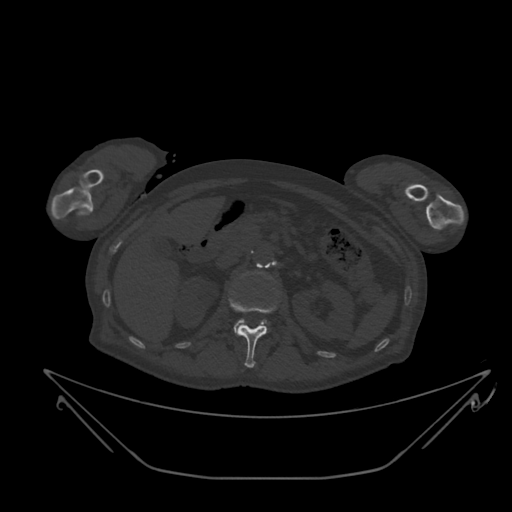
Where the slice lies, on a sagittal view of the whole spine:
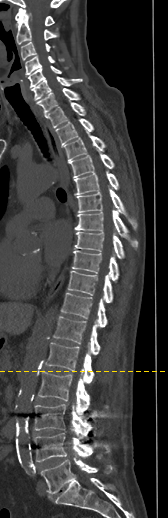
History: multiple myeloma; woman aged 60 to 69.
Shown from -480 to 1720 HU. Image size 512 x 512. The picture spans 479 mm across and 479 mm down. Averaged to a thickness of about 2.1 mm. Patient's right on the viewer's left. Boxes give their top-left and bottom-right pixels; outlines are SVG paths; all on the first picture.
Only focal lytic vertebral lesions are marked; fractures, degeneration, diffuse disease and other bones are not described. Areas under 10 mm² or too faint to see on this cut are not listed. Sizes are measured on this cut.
First image: axial CT slice of the trunk, standard (polyenergetic) image; unenhanced low-dose dual-energy scan.
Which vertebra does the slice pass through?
Levels in the slice: L1 and L2.
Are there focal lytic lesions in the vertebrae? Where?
No focal lytic lesion is marked on this image.